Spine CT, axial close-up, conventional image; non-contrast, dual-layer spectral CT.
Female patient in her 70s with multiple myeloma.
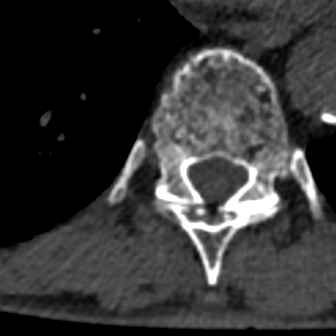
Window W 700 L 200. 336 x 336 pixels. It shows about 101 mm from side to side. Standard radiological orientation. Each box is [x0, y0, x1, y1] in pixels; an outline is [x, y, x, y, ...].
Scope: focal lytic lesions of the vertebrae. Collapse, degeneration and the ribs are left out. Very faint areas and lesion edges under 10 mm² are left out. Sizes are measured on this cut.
Thoracic spine.
Vertebra: [153, 50, 287, 213].
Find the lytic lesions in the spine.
Focal osteolytic lesion, 8 x 5 mm, at [200, 61, 218, 82]. 6 x 4 mm focal osteolytic lesion, at [238, 108, 254, 123]. Focal osteolytic lesion, 6 x 4 mm, at [244, 145, 259, 159]. Focal osteolytic lesion, 4 x 3 mm, at [258, 91, 270, 101].
Total: four focal osteolytic lesions.